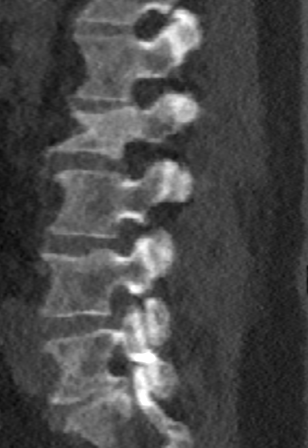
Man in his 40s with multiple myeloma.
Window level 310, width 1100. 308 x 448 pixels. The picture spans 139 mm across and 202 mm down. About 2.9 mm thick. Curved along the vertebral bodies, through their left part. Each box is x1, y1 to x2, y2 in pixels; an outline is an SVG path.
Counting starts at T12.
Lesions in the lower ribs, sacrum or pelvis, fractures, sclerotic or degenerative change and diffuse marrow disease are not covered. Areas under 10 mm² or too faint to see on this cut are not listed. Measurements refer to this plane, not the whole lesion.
Sagittal reconstruction of a spine CT, monoenergetic 80 keV image; unenhanced low-dose dual-energy scan.
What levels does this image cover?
The image shows T12 to L5.
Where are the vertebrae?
T12: x1=77 y1=0 x2=199 y2=47; L1: x1=74 y1=24 x2=186 y2=101; L2: x1=56 y1=93 x2=193 y2=200; L3: x1=48 y1=160 x2=177 y2=273; L4: x1=41 y1=236 x2=169 y2=344; L5: x1=44 y1=308 x2=175 y2=403
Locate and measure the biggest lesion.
Focal osteolytic lesion, 17 by 13 mm, seen as 4 separate areas, of which the first was measured, x1=77 y1=267 x2=114 y2=297, x1=57 y1=267 x2=71 y2=288, x1=70 y1=299 x2=95 y2=309 and x1=121 y1=268 x2=138 y2=271.
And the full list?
Focal osteolytic lesion, 5 by 3 mm, at x1=103 y1=77 x2=112 y2=84.
Focal osteolytic lesion, 15 by 12 mm, at x1=83 y1=179 x2=111 y2=209.
Focal osteolytic lesion, 17 by 13 mm, seen as 4 separate areas, of which the first was measured, x1=77 y1=267 x2=114 y2=297, x1=57 y1=267 x2=71 y2=288, x1=70 y1=299 x2=95 y2=309 and x1=121 y1=268 x2=138 y2=271.
Focal osteolytic lesion, 6 by 5 mm, at x1=59 y1=344 x2=69 y2=355.
Focal osteolytic lesion, 6 by 5 mm, at x1=94 y1=337 x2=105 y2=348.